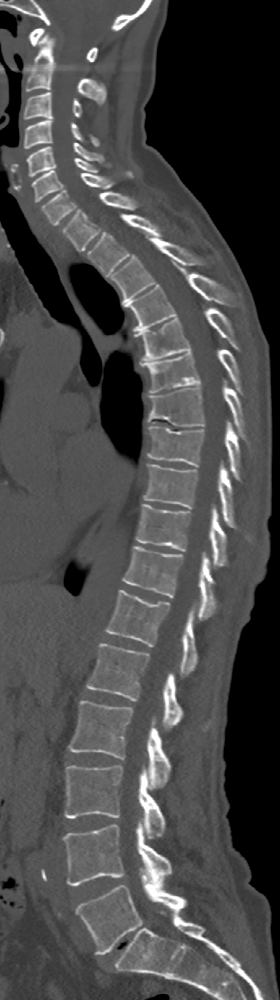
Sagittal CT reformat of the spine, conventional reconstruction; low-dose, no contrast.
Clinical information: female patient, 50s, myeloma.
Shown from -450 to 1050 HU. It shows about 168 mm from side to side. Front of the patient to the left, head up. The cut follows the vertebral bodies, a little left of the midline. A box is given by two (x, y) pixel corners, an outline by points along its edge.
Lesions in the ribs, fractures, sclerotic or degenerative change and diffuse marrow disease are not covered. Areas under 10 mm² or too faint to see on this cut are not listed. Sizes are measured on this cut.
Vertebrae in view: C1 to L5.
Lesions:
12 x 10 mm lytic lesion, at (155, 333)-(172, 350).
7 x 5 mm lytic lesion, at (157, 373)-(164, 384).
10 x 5 mm lytic lesion, at (164, 406)-(179, 413).
10 x 8 mm lytic lesion, at (146, 522)-(161, 535).
4 x 3 mm lytic lesion, at (112, 659)-(117, 664).